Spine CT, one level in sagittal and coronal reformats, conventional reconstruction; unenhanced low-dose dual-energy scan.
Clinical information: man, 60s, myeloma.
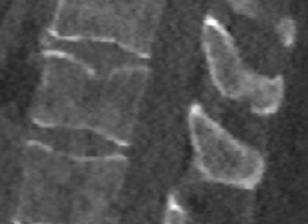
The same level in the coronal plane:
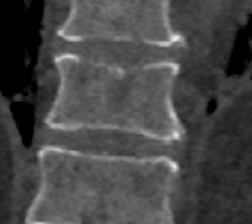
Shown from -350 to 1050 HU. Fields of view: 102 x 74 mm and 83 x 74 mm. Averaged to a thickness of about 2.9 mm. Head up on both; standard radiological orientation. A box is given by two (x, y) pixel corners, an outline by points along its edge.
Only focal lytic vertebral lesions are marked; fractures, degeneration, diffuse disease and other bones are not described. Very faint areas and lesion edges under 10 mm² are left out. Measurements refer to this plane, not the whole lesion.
Thoracic spine.
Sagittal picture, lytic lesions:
11 mm osteolytic lesion, outline (86, 79) (95, 80) (102, 85) (100, 92) (103, 96) (99, 99) (98, 106) (89, 112) (77, 104) (82, 100) (83, 82). Osteolytic lesion, 12 mm, in 2 parts (size of the first), outline (72, 171) (84, 176) (84, 180) (74, 181) (71, 184) (75, 188) (73, 193) (83, 199) (58, 199) (56, 195) (58, 190) (53, 186) (66, 182) and (59, 206)-(75, 223).
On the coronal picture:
14 mm osteolytic lesion, outline (128, 74) (134, 76) (131, 81) (134, 85) (128, 93) (128, 103) (120, 111) (112, 111) (114, 105) (110, 102) (110, 91) (114, 88) (116, 80).
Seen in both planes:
The lesion at (77, 79)-(103, 112) (sagittal) is the one at (110, 74)-(134, 111) (coronal): 9 mm front to back, 8 mm side to side, 12 mm tall.